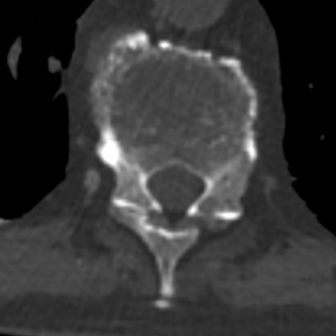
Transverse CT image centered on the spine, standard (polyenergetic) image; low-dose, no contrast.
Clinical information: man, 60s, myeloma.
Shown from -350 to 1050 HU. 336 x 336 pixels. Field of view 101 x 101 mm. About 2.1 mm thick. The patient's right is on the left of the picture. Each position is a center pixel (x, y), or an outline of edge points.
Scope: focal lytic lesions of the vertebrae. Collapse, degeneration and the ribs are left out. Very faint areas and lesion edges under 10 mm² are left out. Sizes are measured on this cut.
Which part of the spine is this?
Thoracic spine.
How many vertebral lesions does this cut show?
One lytic lesion.
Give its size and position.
- 41 mm lytic lesion, outline (179, 57) (186, 69) (209, 70) (246, 101) (246, 112) (237, 121) (218, 109) (222, 133) (208, 144) (203, 164) (195, 137) (184, 140) (183, 158) (174, 157) (160, 143) (124, 145) (110, 122) (113, 86) (133, 64) (160, 60) (170, 65).